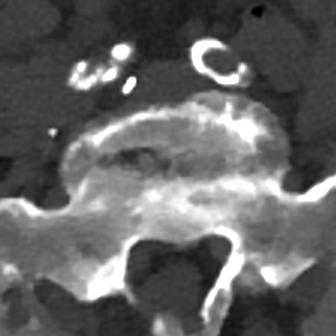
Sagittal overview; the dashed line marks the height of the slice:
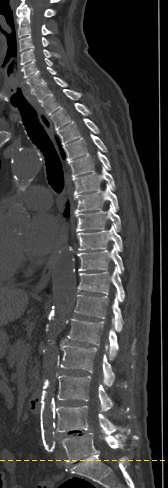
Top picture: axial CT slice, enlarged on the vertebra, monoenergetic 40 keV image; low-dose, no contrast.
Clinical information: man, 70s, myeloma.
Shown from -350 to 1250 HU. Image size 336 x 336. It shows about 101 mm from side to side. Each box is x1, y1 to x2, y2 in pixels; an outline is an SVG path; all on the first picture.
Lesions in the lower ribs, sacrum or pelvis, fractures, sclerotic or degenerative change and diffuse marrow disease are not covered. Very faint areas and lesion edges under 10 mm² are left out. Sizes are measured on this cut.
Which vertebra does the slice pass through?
This is L5.
The vertebra's cross-section is at x1=71 y1=93 x2=278 y2=164.
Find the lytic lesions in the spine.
No lytic lesion is recorded on this cut.